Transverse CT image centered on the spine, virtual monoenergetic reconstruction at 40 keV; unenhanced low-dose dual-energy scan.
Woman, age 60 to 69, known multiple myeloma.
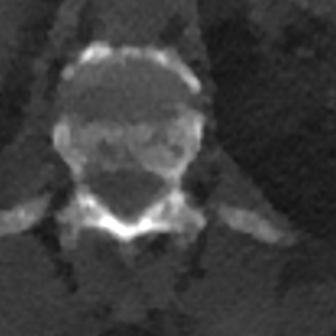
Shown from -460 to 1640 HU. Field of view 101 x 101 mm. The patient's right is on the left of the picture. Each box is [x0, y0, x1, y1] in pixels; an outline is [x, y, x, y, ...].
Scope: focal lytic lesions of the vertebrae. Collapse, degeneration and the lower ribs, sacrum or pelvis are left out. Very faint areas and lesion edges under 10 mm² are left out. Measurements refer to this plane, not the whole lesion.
Thoracic and lumbar spine.
The vertebra's cross-section is at [54, 113, 205, 245].
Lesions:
No lytic lesion is recorded on this cut.